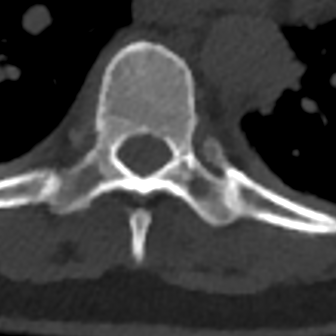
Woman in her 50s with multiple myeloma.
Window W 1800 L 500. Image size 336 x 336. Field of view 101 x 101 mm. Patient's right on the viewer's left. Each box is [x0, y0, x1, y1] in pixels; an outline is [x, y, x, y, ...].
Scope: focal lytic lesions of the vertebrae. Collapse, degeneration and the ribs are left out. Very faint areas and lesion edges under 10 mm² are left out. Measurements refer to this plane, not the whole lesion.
Axial CT of the spine, zoomed in, virtual monoenergetic reconstruction at 40 keV; non-contrast, dual-layer spectral CT.
Region: thoracic spine.
Lesions:
No lytic lesion was outlined on this cut.